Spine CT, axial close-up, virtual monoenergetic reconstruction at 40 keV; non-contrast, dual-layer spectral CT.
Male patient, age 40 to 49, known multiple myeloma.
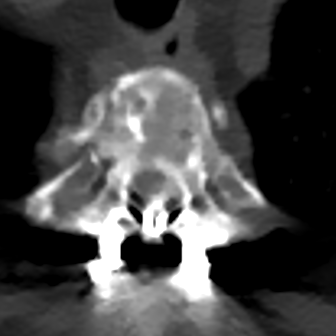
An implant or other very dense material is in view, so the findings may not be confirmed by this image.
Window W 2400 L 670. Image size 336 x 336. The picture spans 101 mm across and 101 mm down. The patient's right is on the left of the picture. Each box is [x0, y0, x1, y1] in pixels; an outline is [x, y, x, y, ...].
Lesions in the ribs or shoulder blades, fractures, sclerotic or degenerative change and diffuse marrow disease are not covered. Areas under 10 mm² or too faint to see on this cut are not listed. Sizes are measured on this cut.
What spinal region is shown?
Region: thoracic spine.
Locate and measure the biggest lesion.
No lytic lesion was outlined on this cut.